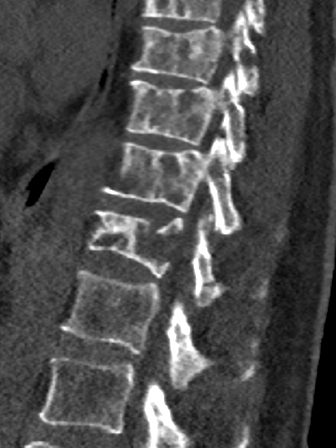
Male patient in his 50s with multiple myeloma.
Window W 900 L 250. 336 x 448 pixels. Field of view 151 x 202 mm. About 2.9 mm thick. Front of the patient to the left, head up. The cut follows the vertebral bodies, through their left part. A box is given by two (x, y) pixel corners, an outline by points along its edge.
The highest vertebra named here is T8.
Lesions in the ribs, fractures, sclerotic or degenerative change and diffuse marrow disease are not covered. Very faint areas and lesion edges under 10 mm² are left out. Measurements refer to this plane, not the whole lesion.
Spine CT, sagittal reformat, standard (polyenergetic) image; non-contrast, dual-layer spectral CT.
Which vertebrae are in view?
Levels shown: T8 to L2.
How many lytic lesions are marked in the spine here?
Ten lytic lesions.
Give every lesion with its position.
- Partly shown lytic lesion, at (157, 0)-(167, 7).
- 6 x 2 mm lytic lesion, at (177, 2)-(182, 14).
- 15 x 8 mm lytic lesion, in 2 parts (size of the first), outline (171, 36) (175, 40) (188, 41) (189, 51) (186, 55) (186, 59) (183, 60) (179, 56) (177, 44) (171, 42) (164, 43) (162, 37) and (151, 54)-(169, 68).
- 8 x 6 mm lytic lesion, at (240, 50)-(256, 66).
- 12 x 8 mm lytic lesion, in 3 parts (size of the first), (178, 90)-(201, 112), (181, 114)-(202, 138) and (151, 106)-(169, 124).
- 19 x 9 mm lytic lesion, outline (127, 174) (136, 177) (141, 186) (145, 182) (149, 182) (151, 184) (149, 189) (141, 196) (134, 190) (125, 193) (119, 189) (114, 189) (110, 185).
- 10 x 7 mm lytic lesion, at (160, 154)-(179, 174).
- 10 x 7 mm lytic lesion, at (165, 186)-(184, 203).
- 15 x 5 mm lytic lesion, at (94, 234)-(126, 245).
- 20 x 15 mm lytic lesion, at (137, 224)-(173, 261).